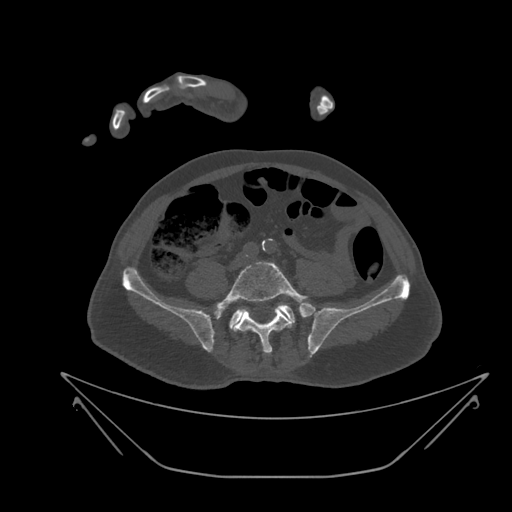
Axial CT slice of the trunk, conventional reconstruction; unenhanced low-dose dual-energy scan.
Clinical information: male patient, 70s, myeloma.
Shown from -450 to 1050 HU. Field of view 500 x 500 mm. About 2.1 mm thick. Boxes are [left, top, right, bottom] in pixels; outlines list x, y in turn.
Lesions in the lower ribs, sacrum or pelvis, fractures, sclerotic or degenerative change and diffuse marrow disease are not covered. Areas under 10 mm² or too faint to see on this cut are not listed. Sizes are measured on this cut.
The slice lies in the lumbar spine.
Vertebra: [218, 262, 306, 352].
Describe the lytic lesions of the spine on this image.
No lytic lesion was outlined on this cut.